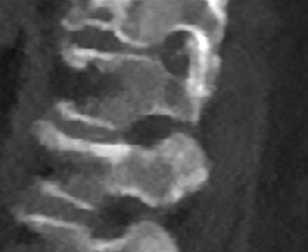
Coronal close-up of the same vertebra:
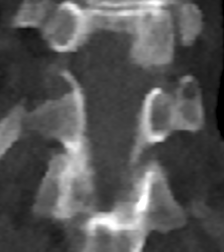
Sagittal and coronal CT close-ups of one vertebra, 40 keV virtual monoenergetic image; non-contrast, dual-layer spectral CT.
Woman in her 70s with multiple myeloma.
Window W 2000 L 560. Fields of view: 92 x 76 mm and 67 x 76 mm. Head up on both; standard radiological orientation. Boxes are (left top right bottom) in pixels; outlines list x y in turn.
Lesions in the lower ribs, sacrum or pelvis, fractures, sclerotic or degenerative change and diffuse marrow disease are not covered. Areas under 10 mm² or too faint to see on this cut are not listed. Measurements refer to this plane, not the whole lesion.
Region: thoracic and lumbar spine.
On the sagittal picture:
Osteolytic lesion, 6 mm, at (167 59 186 76).
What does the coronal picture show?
5 mm osteolytic lesion, at (55 80 69 97).
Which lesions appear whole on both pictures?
The lesion at (167 59 186 76) (sagittal) is the one at (55 80 69 97) (coronal): 6 mm front to back, 4 mm side to side, 5 mm tall.